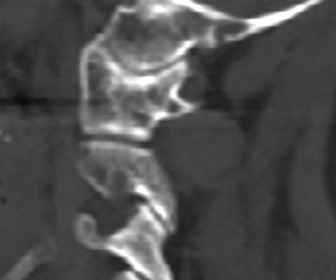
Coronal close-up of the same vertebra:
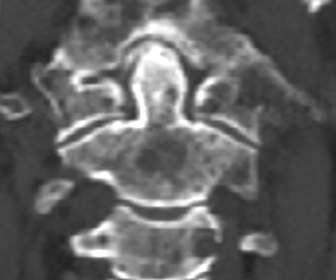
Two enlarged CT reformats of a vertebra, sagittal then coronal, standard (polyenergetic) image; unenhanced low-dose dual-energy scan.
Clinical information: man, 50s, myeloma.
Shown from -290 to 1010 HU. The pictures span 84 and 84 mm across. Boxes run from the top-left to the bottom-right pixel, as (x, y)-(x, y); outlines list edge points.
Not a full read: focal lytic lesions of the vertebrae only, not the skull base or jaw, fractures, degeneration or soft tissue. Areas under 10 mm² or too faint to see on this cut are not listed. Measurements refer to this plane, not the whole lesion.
Cervical spine.
The pictures are centered on C2. Neighbors in view: C1 and C3.
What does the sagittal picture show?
[{"label": "lytic lesion", "size": "7 x 4 mm", "location": "(84, 163)-(106, 181)"}]
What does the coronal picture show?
[{"label": "lytic lesion", "size": "13 x 8 mm", "location": "(136, 140)-(186, 174)"},
{"label": "lytic lesion", "size": "8 x 5 mm", "location": "(219, 164)-(249, 182)"},
{"label": "lytic lesion", "size": "8 x 7 mm", "location": "(195, 228)-(221, 258)"}]
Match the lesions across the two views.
The lesion at (84, 163)-(106, 181) (sagittal) is the one at (219, 164)-(249, 182) (coronal): 6 mm front to back, 8 mm side to side, 5 mm tall.